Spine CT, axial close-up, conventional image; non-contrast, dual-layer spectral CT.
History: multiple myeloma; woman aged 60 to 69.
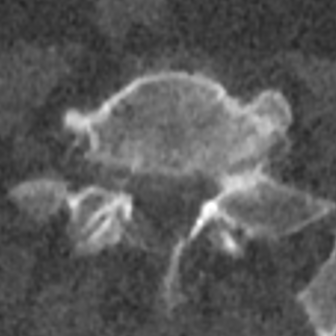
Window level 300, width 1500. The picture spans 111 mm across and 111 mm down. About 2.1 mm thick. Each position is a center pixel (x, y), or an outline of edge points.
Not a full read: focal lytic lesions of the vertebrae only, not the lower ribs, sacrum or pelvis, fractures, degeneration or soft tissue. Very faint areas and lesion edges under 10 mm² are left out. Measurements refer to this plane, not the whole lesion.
Lumbar spine.
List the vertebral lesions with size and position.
No focal lytic lesion is marked on this image.